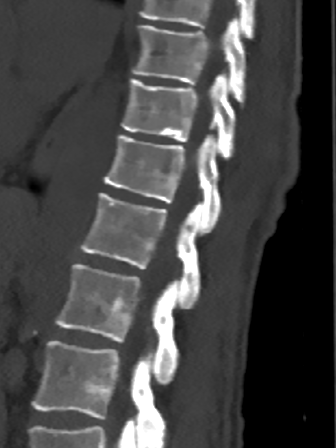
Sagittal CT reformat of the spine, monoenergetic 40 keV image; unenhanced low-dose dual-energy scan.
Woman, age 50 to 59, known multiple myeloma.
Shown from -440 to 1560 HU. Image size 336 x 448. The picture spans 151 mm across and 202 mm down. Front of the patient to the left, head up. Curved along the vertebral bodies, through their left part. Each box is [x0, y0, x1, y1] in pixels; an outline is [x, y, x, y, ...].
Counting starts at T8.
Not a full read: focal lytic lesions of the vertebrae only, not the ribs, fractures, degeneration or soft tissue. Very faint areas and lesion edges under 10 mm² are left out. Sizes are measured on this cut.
Levels shown: T8 to L3.
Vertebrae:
T8: [141, 0, 254, 37]; T9: [133, 20, 245, 101]; T10: [122, 76, 234, 157]; T11: [103, 136, 219, 232]; T12: [81, 193, 202, 308]; L1: [57, 264, 178, 383]; L2: [32, 341, 165, 447]; L3: [29, 421, 134, 447]
Lesions:
- Partly shown osteolytic lesion, at [157, 0, 172, 4].
- 9 x 7 mm osteolytic lesion, at [151, 40, 167, 55].
- 5 x 3 mm osteolytic lesion, at [59, 365, 68, 375].